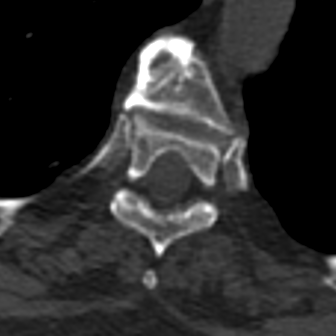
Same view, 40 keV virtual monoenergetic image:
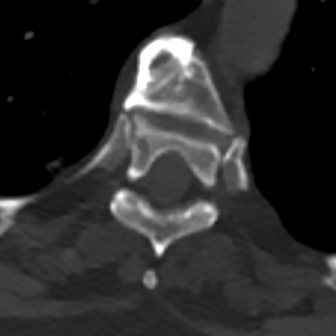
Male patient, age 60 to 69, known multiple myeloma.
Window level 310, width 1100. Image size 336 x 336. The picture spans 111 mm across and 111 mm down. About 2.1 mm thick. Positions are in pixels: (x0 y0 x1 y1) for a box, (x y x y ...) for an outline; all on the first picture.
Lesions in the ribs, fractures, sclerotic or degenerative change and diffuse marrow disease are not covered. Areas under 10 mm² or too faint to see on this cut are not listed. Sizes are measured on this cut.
Top picture: axial CT slice, enlarged on the vertebra, conventional reconstruction; low-dose technique without contrast.
The slice lies in the thoracic spine.
The slice cuts parts of T4 and T5.
Spine lesions on this image:
Lytic lesion, 1.2 x 0.5 cm, outline (187 82 194 82 207 91 208 101 213 104 212 110 206 110 201 102 188 94); attenuation near 80 HU.
In all, one lytic lesion on this image.